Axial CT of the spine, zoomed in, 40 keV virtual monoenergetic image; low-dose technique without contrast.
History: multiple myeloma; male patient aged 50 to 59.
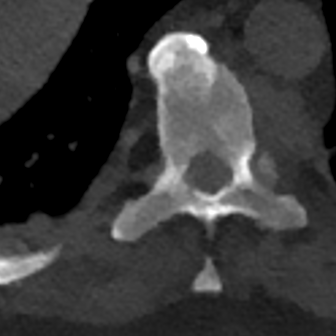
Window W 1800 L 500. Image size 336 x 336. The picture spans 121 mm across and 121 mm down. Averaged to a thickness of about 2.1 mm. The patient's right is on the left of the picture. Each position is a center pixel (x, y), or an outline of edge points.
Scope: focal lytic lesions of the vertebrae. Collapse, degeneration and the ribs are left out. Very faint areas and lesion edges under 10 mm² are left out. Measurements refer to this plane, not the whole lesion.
The slice lies in the thoracic spine.
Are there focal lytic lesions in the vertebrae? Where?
No lytic lesion was outlined on this cut.